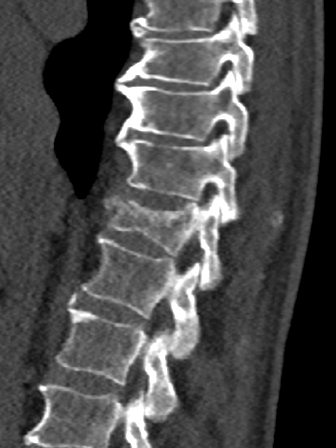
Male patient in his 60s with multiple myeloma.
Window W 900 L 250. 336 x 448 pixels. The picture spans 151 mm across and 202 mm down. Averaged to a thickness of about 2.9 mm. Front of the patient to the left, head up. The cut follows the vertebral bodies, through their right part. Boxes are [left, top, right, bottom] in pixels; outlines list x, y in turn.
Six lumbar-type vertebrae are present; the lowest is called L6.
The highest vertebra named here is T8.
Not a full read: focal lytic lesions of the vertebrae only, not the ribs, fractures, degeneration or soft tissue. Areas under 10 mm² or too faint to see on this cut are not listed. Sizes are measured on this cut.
Sagittal CT reformat of the spine, conventional image; low-dose, no contrast.
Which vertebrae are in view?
Levels shown: T8 to L3.
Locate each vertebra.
T8: [133, 0, 257, 36]
T9: [118, 15, 252, 92]
T10: [116, 71, 246, 156]
T11: [119, 135, 280, 222]
T12: [105, 195, 221, 288]
L1: [82, 237, 200, 358]
L2: [57, 309, 176, 420]
L3: [25, 385, 151, 447]
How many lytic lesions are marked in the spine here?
One focal lytic lesion.
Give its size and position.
- 8 mm focal lytic lesion, at [147, 147, 158, 160].